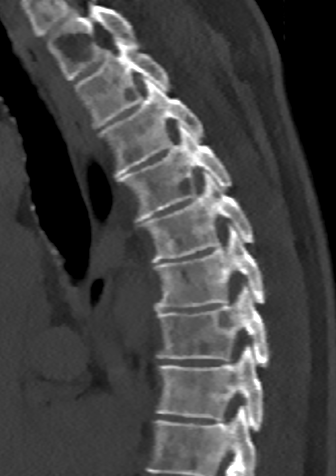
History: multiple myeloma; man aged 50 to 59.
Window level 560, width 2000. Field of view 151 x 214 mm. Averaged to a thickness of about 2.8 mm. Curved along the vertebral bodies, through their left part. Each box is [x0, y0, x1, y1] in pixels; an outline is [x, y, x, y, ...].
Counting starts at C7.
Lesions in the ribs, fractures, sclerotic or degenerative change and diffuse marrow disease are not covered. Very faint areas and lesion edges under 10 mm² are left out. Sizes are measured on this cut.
Spine CT, sagittal reformat, monoenergetic 40 keV image; low-dose technique without contrast.
Vertebrae in view: C7 to T9.
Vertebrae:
C7: [20, 0, 69, 35]; T1: [47, 6, 136, 78]; T2: [74, 42, 169, 126]; T3: [100, 80, 202, 174]; T4: [119, 126, 231, 219]; T5: [144, 174, 253, 261]; T6: [156, 228, 264, 308]; T7: [158, 288, 268, 364]; T8: [158, 347, 261, 428]; T9: [147, 407, 255, 475]
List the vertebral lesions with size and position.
[{"label": "lytic lesion", "size": "1.6 x 1.3 cm", "location": "[57, 34, 91, 63]"},
{"label": "lytic lesion", "size": "0.7 x 0.5 cm", "location": "[125, 89, 136, 100]"},
{"label": "lytic lesion", "size": "0.7 x 0.4 cm", "location": "[147, 181, 157, 193]"},
{"label": "lytic lesion", "size": "0.8 x 0.6 cm", "location": "[178, 178, 190, 194]"},
{"label": "lytic lesion", "size": "0.6 x 0.3 cm", "location": "[201, 343, 208, 354]"},
{"label": "lytic lesion", "size": "0.7 x 0.4 cm", "location": "[219, 311, 227, 326]"},
{"label": "lytic lesion", "size": "0.5 x 0.3 cm", "location": "[162, 462, 171, 468]"},
{"label": "lytic lesion", "size": "0.6 x 0.3 cm", "location": "[190, 457, 196, 469]"}]